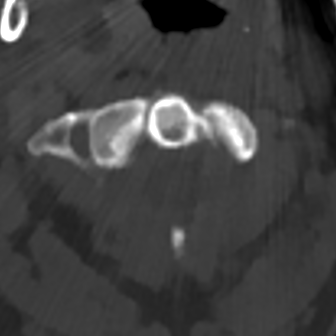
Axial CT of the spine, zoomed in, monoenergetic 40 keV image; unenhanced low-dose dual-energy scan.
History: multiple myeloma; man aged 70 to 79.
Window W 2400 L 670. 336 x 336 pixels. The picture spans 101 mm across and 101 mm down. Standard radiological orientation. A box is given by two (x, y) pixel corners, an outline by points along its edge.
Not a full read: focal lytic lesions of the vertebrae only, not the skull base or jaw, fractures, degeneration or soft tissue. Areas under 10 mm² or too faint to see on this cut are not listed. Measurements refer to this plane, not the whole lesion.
Levels in the slice: C1 and C2.
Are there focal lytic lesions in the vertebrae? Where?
No lytic lesion was outlined on this cut.